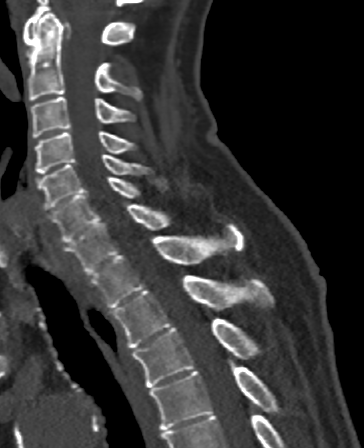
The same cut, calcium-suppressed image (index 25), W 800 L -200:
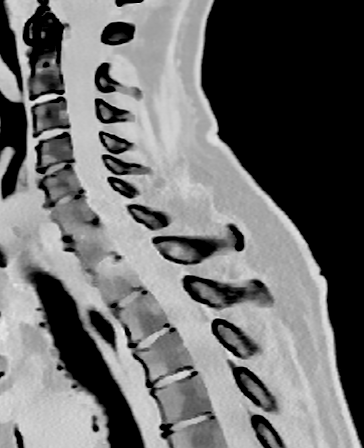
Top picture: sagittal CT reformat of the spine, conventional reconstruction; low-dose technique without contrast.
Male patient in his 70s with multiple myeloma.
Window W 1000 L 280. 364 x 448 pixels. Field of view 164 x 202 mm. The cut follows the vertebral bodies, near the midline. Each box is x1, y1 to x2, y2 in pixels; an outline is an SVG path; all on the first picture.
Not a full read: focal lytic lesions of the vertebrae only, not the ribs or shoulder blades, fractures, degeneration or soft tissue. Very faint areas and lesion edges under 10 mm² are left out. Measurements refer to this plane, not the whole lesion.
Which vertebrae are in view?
Levels shown: C1 to T5.
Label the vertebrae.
C1: x1=23 y1=7 x2=134 y2=45; C2: x1=27 y1=14 x2=140 y2=99; C3: x1=31 y1=98 x2=134 y2=136; C4: x1=35 y1=131 x2=132 y2=172; C5: x1=37 y1=155 x2=149 y2=208; C6: x1=51 y1=178 x2=166 y2=243; C7: x1=65 y1=204 x2=168 y2=273; T1: x1=91 y1=226 x2=242 y2=306; T2: x1=114 y1=276 x2=273 y2=346; T3: x1=133 y1=318 x2=256 y2=386; T4: x1=149 y1=365 x2=276 y2=429; T5: x1=161 y1=415 x2=285 y2=447
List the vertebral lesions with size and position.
No lytic lesion is recorded on this cut.